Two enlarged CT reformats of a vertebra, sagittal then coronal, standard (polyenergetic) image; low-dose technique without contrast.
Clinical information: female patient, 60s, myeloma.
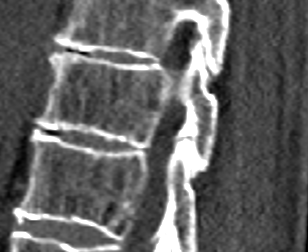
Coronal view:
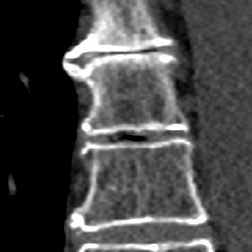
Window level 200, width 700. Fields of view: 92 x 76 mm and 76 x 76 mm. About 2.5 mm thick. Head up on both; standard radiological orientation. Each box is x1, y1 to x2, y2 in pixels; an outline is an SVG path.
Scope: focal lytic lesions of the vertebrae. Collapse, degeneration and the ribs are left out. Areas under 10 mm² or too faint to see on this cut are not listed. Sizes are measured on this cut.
Thoracic spine.
Centered on T9. Also in view: T8, T10 and T11.
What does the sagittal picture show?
[{"label": "focal osteolytic lesion", "size": "6 x 5 mm", "location": "x1=60 y1=98 x2=78 y2=117"},
{"label": "focal osteolytic lesion", "size": "10 x 4 mm", "location": "x1=82 y1=92 x2=99 y2=123"},
{"label": "focal osteolytic lesion", "size": "7 x 3 mm", "location": "x1=103 y1=202 x2=116 y2=223"}]
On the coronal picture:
[{"label": "focal osteolytic lesion", "size": "6 x 3 mm", "location": "x1=151 y1=98 x2=161 y2=118"}]
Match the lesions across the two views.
The lesion at x1=60 y1=98 x2=78 y2=117 (sagittal) is the one at x1=151 y1=98 x2=161 y2=118 (coronal): 6 mm front to back, 3 mm side to side, 6 mm tall.